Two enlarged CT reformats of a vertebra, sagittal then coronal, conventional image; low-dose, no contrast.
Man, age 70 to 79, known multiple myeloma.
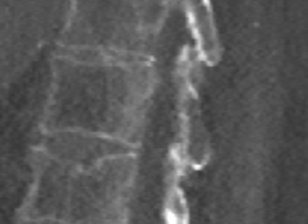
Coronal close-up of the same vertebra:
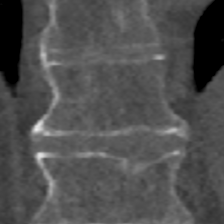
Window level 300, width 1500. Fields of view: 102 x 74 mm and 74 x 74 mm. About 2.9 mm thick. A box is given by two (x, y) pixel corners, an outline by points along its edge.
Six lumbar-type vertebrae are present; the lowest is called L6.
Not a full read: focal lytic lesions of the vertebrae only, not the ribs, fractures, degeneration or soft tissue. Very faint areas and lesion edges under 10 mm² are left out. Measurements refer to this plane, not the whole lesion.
Region: thoracic spine.
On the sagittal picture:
- Osteolytic lesion, partly visible, outline (99, 0) (108, 0) (108, 19) (102, 26) (95, 27) (90, 22) (80, 21) (94, 10) (93, 7) (98, 5).
- Osteolytic lesion, 7 x 4 mm, at (147, 3)-(161, 20).
- Osteolytic lesion, 17 x 13 mm, outline (82, 89) (90, 99) (99, 105) (104, 105) (104, 107) (90, 109) (92, 115) (105, 118) (105, 121) (97, 124) (95, 131) (82, 126) (63, 126) (56, 123) (56, 118) (61, 112) (59, 98) (70, 93) (77, 97).
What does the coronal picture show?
- Osteolytic lesion, partly visible, outline (59, 0) (105, 0) (108, 12) (102, 20) (101, 31) (96, 34) (91, 31) (87, 34) (86, 40) (77, 41) (71, 46) (67, 45) (61, 39) (61, 28) (58, 24) (58, 9) (61, 5).
- Osteolytic lesion, 10 x 7 mm, outline (67, 69) (78, 72) (75, 77) (78, 88) (71, 97) (64, 92) (58, 80).
- Osteolytic lesion, 13 x 10 mm, outline (136, 93) (148, 96) (151, 101) (152, 106) (145, 108) (147, 112) (153, 113) (148, 119) (148, 124) (128, 124) (121, 116) (126, 112) (126, 106) (121, 103) (121, 97) (133, 96).
- Osteolytic lesion, 5 x 4 mm, at (156, 163)-(168, 178).
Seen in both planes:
Sagittal (56, 89)-(105, 131) matches coronal (121, 93)-(153, 124); AP 16 mm, transverse 11 mm, craniocaudal 14 mm.